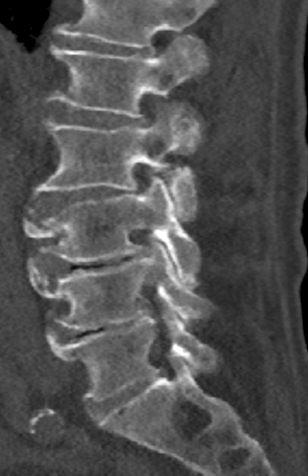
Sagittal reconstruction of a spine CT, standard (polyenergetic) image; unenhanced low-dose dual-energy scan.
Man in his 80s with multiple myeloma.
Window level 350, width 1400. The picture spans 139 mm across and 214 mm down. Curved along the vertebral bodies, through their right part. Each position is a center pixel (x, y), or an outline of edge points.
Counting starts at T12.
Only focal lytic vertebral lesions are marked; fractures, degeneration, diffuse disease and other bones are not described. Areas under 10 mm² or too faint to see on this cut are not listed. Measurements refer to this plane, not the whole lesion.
Vertebrae in view: T12 to L5.
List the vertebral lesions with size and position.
[{"label": "focal osteolytic lesion", "size": "11 mm", "location": "center (97, 231)"},
{"label": "focal osteolytic lesion", "size": "5 mm", "location": "center (129, 348)"}]